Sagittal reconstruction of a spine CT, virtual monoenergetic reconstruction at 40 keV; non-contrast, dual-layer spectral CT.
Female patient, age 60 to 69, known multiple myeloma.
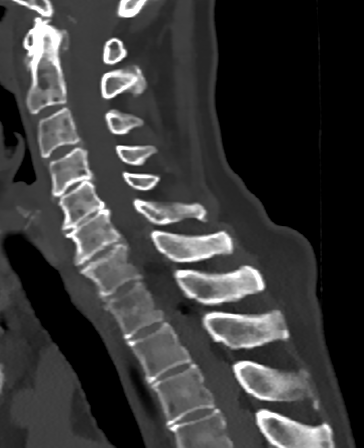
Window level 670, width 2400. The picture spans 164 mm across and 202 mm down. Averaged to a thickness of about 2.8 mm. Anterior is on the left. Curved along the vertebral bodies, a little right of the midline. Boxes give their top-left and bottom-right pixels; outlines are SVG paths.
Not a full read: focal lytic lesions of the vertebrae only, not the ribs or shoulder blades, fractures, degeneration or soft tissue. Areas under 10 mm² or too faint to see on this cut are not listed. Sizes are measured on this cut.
Levels shown: C1 to T4.
Recorded lesions:
Focal osteolytic lesion, 0.9 x 0.4 cm, at x1=39 y1=70 x2=47 y2=88. Focal osteolytic lesion, 0.5 x 0.3 cm, at x1=168 y1=402 x2=175 y2=412.
Summary: two focal osteolytic lesions. The largest measures 0.9 x 0.4 cm.